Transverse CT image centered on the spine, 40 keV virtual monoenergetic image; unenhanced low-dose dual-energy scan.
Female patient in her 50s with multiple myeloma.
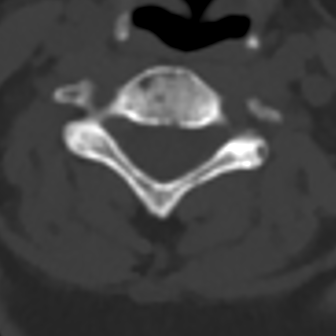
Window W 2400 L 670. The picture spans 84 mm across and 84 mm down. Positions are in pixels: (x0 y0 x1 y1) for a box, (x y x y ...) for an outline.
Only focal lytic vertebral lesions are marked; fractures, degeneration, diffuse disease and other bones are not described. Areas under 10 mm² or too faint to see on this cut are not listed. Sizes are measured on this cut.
Cervical spine.
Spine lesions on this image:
No focal lytic lesion is marked on this image.